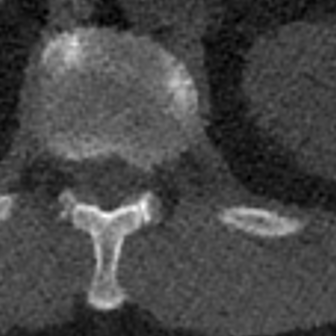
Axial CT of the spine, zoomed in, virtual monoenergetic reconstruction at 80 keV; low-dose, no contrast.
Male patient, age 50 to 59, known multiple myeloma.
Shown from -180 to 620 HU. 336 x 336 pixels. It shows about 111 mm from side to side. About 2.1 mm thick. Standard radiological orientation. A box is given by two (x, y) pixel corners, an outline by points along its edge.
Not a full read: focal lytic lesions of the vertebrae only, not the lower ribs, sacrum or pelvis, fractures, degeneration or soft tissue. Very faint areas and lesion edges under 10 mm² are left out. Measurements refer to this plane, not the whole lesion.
Region: thoracic and lumbar spine.
Spine lesions on this image:
No focal lytic lesion is marked on this image.